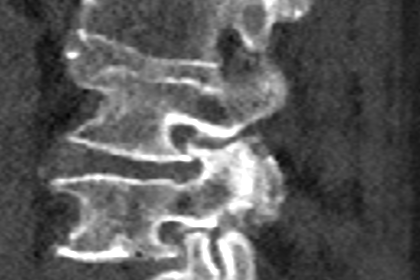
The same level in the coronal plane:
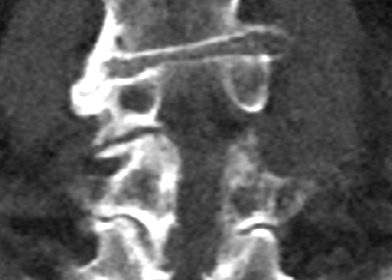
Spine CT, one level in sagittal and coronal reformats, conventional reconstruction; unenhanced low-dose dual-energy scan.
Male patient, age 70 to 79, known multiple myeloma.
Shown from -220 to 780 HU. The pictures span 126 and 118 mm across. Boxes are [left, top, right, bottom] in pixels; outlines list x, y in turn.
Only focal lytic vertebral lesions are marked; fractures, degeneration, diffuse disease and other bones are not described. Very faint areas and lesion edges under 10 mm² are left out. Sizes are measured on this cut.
Region: lumbar spine.
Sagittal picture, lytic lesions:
- 9 mm lytic lesion, outline [202, 97, 214, 101, 222, 110, 223, 117, 219, 121, 209, 120, 198, 112, 197, 103].
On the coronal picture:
8 mm lytic lesion, outline [132, 89, 141, 91, 146, 96, 146, 103, 141, 110, 126, 106, 121, 100, 121, 97].
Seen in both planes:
Sagittal [197, 97, 223, 122] matches coronal [121, 89, 146, 110]; AP 8 mm, transverse 8 mm, craniocaudal 8 mm.